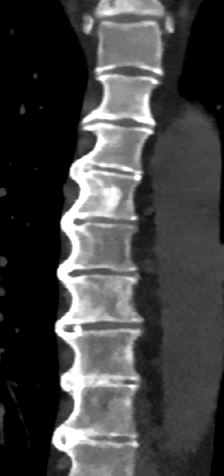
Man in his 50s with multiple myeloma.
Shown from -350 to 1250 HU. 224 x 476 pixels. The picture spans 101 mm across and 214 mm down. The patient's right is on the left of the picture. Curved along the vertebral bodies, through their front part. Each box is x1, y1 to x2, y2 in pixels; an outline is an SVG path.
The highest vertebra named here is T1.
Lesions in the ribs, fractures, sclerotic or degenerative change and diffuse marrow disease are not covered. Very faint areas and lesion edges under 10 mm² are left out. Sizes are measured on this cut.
Coronal CT reformat of the spine, monoenergetic 40 keV image; non-contrast, dual-layer spectral CT.
Levels shown: T1 to T10.
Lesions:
12 x 7 mm focal osteolytic lesion, at x1=98 y1=392 x2=120 y2=413.